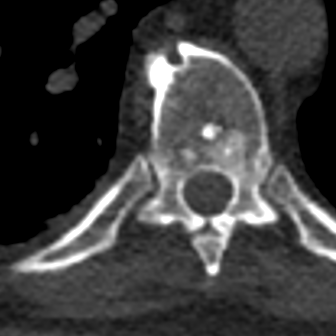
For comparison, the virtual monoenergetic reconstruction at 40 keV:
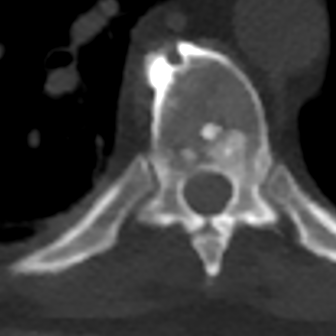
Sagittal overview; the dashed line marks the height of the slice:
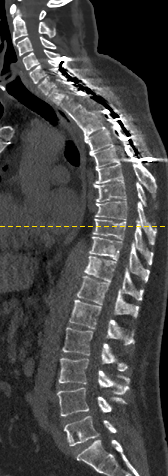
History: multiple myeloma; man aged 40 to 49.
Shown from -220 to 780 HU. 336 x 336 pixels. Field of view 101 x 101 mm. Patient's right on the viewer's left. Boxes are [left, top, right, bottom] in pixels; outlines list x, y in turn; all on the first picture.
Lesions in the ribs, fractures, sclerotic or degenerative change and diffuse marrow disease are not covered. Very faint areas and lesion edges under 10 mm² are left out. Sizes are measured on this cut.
Top picture: transverse CT image centered on the spine, standard (polyenergetic) image; low-dose, no contrast.
Levels in the slice: T8 and T9.
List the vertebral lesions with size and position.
No focal lytic lesion is marked on this image.